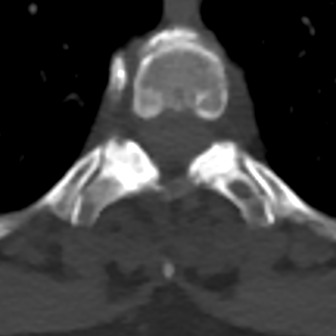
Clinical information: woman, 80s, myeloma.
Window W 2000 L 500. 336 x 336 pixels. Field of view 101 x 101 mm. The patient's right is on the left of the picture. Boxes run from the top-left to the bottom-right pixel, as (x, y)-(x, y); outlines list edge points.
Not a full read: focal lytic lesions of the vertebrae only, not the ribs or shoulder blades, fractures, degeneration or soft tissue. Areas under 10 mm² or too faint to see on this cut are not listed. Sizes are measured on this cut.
Axial CT of the spine, zoomed in, monoenergetic 40 keV image; low-dose, no contrast.
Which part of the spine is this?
The slice lies in the thoracic spine.
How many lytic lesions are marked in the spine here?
No lytic lesion is recorded on this cut.